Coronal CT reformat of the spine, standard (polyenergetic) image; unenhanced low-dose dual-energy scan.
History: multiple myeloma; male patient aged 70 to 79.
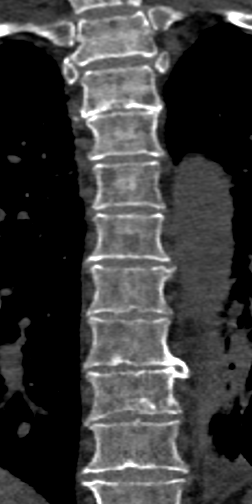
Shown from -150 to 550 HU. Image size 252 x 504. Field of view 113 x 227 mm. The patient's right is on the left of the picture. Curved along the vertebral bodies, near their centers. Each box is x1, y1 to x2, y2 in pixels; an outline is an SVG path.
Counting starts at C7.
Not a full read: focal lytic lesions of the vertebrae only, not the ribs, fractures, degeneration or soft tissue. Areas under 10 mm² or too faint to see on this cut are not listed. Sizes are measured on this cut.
The image shows C7 to T10.
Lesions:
- 0.5 x 0.5 cm focal osteolytic lesion, at x1=144 y1=94 x2=155 y2=104.
- 0.8 x 0.6 cm focal osteolytic lesion, at x1=137 y1=119 x2=150 y2=133.
- 0.8 x 0.6 cm focal osteolytic lesion, at x1=102 y1=169 x2=114 y2=185.
- 0.9 x 0.7 cm focal osteolytic lesion, at x1=123 y1=234 x2=139 y2=251; about 80 HU inside.
- 0.4 x 0.3 cm focal osteolytic lesion, at x1=129 y1=381 x2=137 y2=388.
- 0.4 x 0.3 cm focal osteolytic lesion, at x1=160 y1=433 x2=167 y2=441.
- 0.7 x 0.5 cm focal osteolytic lesion, at x1=144 y1=487 x2=158 y2=497.